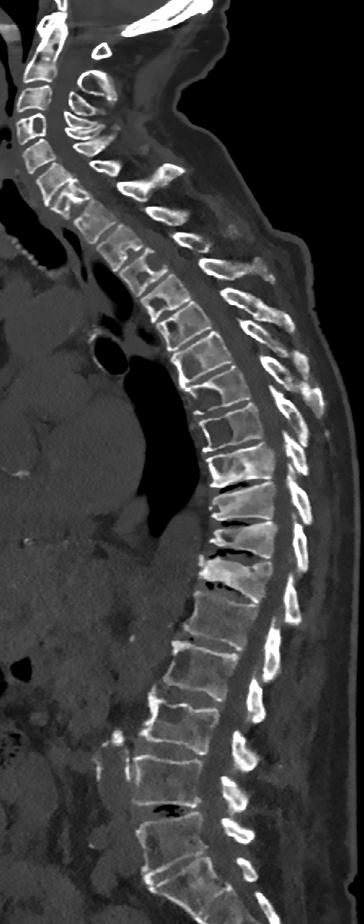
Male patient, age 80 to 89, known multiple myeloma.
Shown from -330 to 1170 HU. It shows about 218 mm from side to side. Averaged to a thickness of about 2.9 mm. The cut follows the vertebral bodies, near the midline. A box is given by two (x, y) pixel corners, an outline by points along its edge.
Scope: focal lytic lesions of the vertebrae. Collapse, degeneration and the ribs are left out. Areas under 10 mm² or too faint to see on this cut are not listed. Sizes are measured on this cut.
Sagittal reconstruction of a spine CT, 40 keV virtual monoenergetic image; unenhanced low-dose dual-energy scan.
The image shows C1 to L5.
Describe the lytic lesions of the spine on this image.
8 mm osteolytic lesion, at (35, 52)-(41, 64).
8 mm osteolytic lesion, at (87, 79)-(97, 90).
9 mm osteolytic lesion, at (33, 118)-(42, 132).
9 mm osteolytic lesion, at (58, 196)-(66, 210).
6 mm osteolytic lesion, at (104, 244)-(112, 251).
9 mm osteolytic lesion, at (136, 272)-(149, 285).
12 mm osteolytic lesion, at (145, 254)-(162, 270).
11 mm osteolytic lesion, at (149, 298)-(166, 310).
8 mm osteolytic lesion, at (167, 321)-(177, 333).
16 mm osteolytic lesion, at (183, 353)-(201, 378).
5 mm osteolytic lesion, at (212, 337)-(218, 344).
17 mm osteolytic lesion, at (194, 388)-(221, 411).
20 mm osteolytic lesion, at (206, 418)-(232, 447).
8 mm osteolytic lesion, at (245, 412)-(256, 422).
9 mm osteolytic lesion, in 3 parts (size of the first), (213, 458)-(222, 472), (228, 458)-(233, 467) and (236, 465)-(243, 471).
8 mm osteolytic lesion, at (222, 534)-(233, 541).
19 mm osteolytic lesion, at (170, 650)-(190, 678).
18 mm osteolytic lesion, at (157, 704)-(185, 723).
9 mm osteolytic lesion, at (147, 836)-(158, 849).